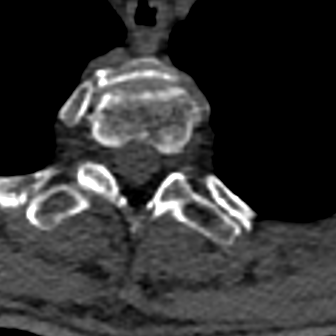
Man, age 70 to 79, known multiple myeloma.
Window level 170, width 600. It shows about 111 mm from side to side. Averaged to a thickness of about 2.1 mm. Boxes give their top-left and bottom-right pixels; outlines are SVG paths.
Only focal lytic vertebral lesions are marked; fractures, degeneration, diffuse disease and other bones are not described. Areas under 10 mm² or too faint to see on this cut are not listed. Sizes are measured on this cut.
Axial CT slice, enlarged on the vertebra, conventional reconstruction; unenhanced low-dose dual-energy scan.
The slice lies in the thoracic spine.
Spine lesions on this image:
No lytic lesion is recorded on this cut.